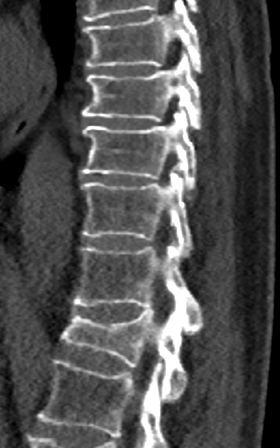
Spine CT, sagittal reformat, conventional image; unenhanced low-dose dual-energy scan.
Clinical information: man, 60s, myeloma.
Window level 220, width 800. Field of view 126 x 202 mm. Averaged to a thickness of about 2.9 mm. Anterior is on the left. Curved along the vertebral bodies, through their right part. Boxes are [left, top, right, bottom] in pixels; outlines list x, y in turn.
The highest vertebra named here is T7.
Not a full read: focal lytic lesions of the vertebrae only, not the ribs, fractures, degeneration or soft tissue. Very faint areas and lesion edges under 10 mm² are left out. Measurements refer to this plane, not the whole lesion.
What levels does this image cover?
Levels shown: T7 to L3.
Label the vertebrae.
T7: [85, 0, 198, 20]; T8: [85, 0, 200, 70]; T9: [83, 56, 200, 127]; T10: [82, 112, 196, 188]; T11: [81, 172, 191, 255]; T12: [74, 243, 202, 333]; L1: [61, 309, 187, 402]; L2: [38, 361, 165, 447]; L3: [27, 436, 116, 447]
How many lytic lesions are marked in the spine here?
One focal osteolytic lesion.
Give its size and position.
- 9 x 5 mm focal osteolytic lesion, at [104, 389, 117, 406].